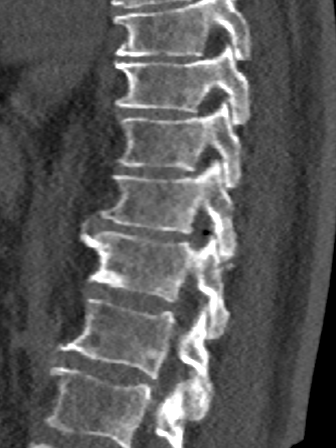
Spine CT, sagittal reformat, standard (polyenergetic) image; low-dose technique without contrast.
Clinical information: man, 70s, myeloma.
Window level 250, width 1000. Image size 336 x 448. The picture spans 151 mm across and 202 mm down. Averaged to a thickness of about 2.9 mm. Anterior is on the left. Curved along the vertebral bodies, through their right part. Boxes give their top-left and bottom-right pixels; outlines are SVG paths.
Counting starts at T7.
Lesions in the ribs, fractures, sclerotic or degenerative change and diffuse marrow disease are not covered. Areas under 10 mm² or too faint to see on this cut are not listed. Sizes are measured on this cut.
Vertebrae in view: T7 to L2.
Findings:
[{"label": "focal lytic lesion", "size": "14 x 6 mm", "location": "x1=139 y1=17 x2=151 y2=47"},
{"label": "focal lytic lesion", "size": "6 x 5 mm", "location": "x1=137 y1=69 x2=149 y2=79"},
{"label": "focal lytic lesion", "size": "5 x 4 mm", "location": "x1=175 y1=95 x2=184 y2=106"}]